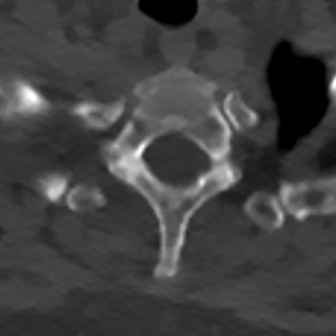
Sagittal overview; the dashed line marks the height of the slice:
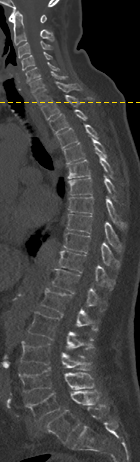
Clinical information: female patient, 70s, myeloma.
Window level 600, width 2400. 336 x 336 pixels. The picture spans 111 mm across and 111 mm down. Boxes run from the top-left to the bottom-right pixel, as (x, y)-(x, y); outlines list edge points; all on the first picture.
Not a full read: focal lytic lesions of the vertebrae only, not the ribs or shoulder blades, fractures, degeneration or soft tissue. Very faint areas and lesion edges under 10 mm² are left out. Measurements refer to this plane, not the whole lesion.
First image: spine CT, axial close-up, virtual monoenergetic reconstruction at 40 keV; non-contrast, dual-layer spectral CT.
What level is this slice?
The slice cuts parts of C7, T1 and T2.
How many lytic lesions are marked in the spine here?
One osteolytic lesion.
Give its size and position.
- Osteolytic lesion, 4 mm, at (204, 119)-(217, 129).